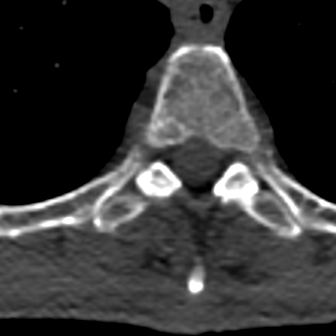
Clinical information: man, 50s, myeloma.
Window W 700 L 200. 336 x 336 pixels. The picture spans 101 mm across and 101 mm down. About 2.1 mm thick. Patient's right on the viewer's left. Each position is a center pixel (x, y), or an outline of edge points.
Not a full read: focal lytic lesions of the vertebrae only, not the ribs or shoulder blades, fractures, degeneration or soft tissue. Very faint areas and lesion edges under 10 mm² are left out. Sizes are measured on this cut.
Axial CT of the spine, zoomed in, standard (polyenergetic) image; non-contrast, dual-layer spectral CT.
Region: thoracic spine.
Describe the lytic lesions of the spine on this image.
No focal lytic lesion is marked on this image.